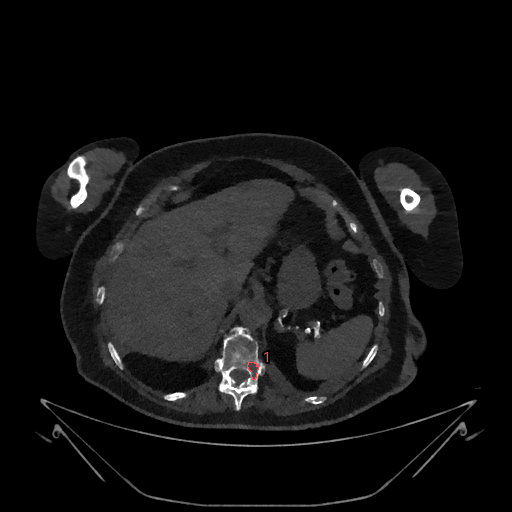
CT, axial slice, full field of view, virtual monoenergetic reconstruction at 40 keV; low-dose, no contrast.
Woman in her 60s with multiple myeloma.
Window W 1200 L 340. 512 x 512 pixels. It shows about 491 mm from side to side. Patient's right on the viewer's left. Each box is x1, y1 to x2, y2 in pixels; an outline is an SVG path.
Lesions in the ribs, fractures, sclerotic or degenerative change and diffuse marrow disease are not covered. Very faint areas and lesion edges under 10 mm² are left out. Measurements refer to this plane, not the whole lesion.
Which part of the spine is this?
Thoracic spine.
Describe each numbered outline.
1. 16 by 8 mm osteolytic lesion, at x1=248 y1=363 x2=257 y2=378.